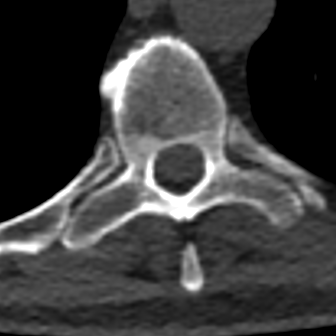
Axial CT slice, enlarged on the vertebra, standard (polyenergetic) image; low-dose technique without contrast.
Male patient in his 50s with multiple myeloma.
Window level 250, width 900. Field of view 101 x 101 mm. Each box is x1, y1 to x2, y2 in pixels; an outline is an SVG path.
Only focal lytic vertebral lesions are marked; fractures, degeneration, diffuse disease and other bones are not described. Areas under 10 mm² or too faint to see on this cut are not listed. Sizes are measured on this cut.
Thoracic spine.
Vertebra: x1=63 y1=36 x2=303 y2=250.
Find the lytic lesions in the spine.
No lytic lesion was outlined on this cut.